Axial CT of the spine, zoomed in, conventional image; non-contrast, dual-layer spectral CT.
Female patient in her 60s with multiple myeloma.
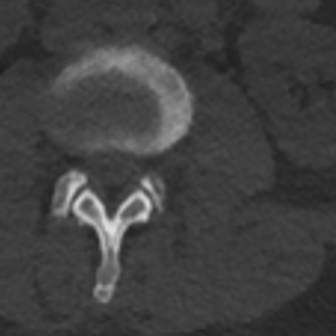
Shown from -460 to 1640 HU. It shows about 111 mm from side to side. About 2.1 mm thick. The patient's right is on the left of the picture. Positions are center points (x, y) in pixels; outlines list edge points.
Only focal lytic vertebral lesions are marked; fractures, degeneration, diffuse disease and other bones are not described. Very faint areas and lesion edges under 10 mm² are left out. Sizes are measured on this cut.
Region: lumbar spine.
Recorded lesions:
No lytic lesion was outlined on this cut.